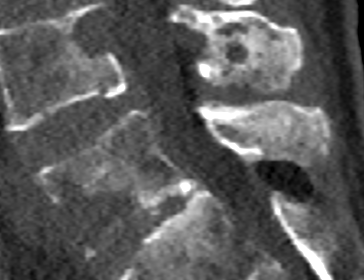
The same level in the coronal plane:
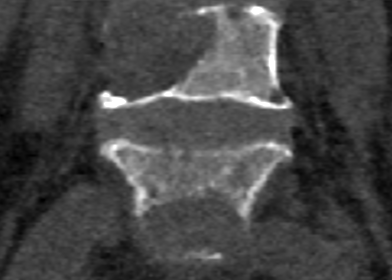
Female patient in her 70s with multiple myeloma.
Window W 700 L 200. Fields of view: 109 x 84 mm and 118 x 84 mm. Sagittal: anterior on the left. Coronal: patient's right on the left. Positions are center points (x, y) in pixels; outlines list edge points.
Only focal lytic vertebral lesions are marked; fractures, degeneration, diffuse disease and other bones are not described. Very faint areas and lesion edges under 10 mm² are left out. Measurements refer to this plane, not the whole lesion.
Two enlarged CT reformats of a vertebra, sagittal then coronal, standard (polyenergetic) image; unenhanced low-dose dual-energy scan.
Region: lumbar spine.
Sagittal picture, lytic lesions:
[{"label": "focal osteolytic lesion", "size": "1.3 x 0.9 cm", "location": "center (88, 35)"},
{"label": "focal osteolytic lesion", "size": "2.3 x 1.2 cm", "location": "center (96, 200)"},
{"label": "focal osteolytic lesion", "size": "1.9 x 0.8 cm", "location": "outline (134, 129) (146, 134) (146, 155) (164, 162) (169, 170) (167, 174) (161, 170) (142, 170) (137, 151) (121, 142) (119, 133) (123, 132) (124, 141) (128, 143)"}]
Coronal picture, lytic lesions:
[{"label": "focal osteolytic lesion", "size": "3.8 x 1.6 cm", "location": "outline (205, 14) (213, 16) (217, 30) (213, 46) (194, 62) (180, 83) (135, 99) (114, 93) (115, 86) (140, 75) (146, 62) (161, 50) (158, 31) (162, 27) (178, 19)"},
{"label": "focal osteolytic lesion", "size": "0.5 x 0.4 cm", "location": "center (277, 96)"},
{"label": "focal osteolytic lesion", "size": "2.7 x 0.9 cm", "location": "center (190, 211)"}]
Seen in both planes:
Sagittal center (88, 35) matches coronal center (165, 56); AP 9 mm, transverse 31 mm, craniocaudal 26 mm.
The lesion at center (96, 200) (sagittal) is the one at center (190, 211) (coronal): 22 mm front to back, 27 mm side to side, 13 mm tall.